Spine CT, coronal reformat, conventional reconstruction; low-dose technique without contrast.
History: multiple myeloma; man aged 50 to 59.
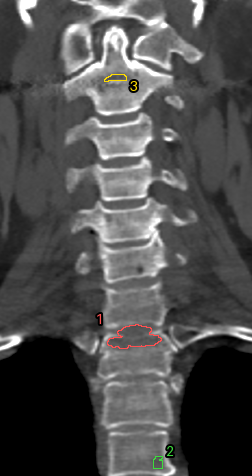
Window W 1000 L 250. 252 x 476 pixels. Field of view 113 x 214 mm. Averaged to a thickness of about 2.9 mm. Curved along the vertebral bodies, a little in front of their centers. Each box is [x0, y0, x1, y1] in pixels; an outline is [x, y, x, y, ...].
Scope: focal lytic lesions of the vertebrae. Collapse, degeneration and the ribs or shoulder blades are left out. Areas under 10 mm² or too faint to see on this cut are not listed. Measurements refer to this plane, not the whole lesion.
Vertebrae in view: C1 to T3.
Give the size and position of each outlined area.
1. Osteolytic lesion, 24 by 10 mm, at [108, 325, 160, 347].
2. 6 by 3 mm osteolytic lesion, at [154, 457, 161, 467].
3. Osteolytic lesion, 9 by 2 mm, at [105, 75, 125, 80].